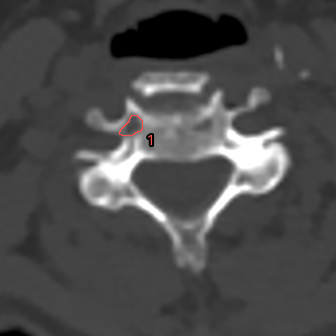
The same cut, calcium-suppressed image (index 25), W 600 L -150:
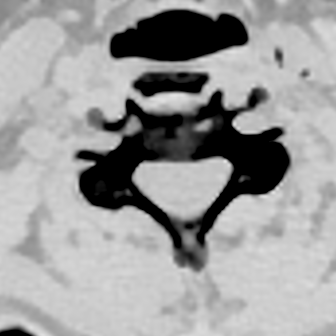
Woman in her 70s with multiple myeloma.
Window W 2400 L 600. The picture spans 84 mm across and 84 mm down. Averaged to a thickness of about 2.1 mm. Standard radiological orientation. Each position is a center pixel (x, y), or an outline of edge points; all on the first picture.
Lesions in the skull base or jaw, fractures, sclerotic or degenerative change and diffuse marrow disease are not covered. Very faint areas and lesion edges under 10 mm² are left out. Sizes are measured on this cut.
Top picture: spine CT, axial close-up, monoenergetic 40 keV image; non-contrast, dual-layer spectral CT.
Cervical spine.
Levels in the slice: C4 and C5.
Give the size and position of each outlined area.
1. 6 by 4 mm lytic lesion, at center (130, 125).